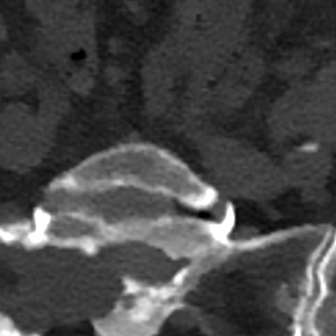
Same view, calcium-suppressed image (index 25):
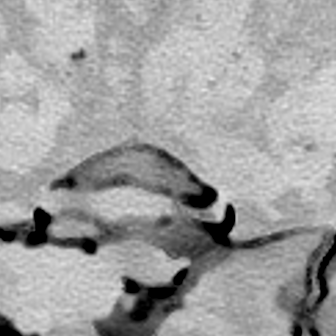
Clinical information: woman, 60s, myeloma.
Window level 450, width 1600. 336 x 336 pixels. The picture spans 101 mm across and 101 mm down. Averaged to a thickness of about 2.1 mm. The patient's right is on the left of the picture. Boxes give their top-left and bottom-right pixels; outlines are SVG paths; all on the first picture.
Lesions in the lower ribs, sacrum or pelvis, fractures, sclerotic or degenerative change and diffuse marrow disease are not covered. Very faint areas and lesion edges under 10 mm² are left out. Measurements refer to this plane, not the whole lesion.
Top picture: axial CT of the spine, zoomed in, 40 keV virtual monoenergetic image; non-contrast, dual-layer spectral CT.
Lumbar spine.
Level: L5.
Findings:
No focal lytic lesion is marked on this image.